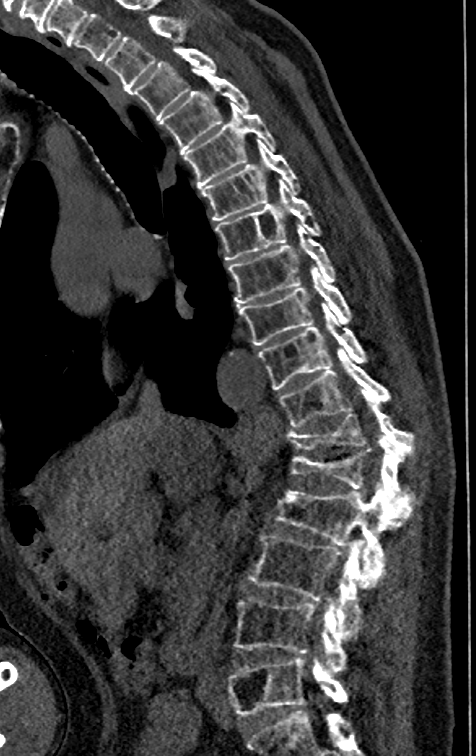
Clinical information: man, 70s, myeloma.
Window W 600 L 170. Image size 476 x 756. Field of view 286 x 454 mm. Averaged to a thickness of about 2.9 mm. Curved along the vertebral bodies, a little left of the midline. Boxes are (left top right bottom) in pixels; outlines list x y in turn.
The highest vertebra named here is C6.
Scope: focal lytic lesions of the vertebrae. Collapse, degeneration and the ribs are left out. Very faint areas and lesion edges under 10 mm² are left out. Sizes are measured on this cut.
Spine CT, sagittal reformat, conventional reconstruction; low-dose, no contrast.
Vertebrae in view: C6 to L5.
Lesions:
- 7 mm focal lytic lesion, at (84 28 93 37).
- 6 mm focal lytic lesion, at (108 30 115 36).
- 8 mm focal lytic lesion, at (115 52 122 63).
- 8 mm focal lytic lesion, at (137 51 148 62).
- 16 mm focal lytic lesion, at (142 87 161 109).
- 20 mm focal lytic lesion, outline (181 113 185 114 185 116 182 118 179 127 186 127 190 133 185 139 187 141 186 144 181 141 181 137 177 132 178 127 173 124 172 125 168 120 175 114).
- 6 mm focal lytic lesion, at (193 105 200 114).
- 5 mm focal lytic lesion, in 2 parts (size of the first), (202 159 208 167) and (222 149 229 156).
- 12 mm focal lytic lesion, in 2 parts (size of the first), (215 195 229 214) and (234 178 250 195).
- 19 mm focal lytic lesion, in 3 parts (size of the first), (237 217 255 247), (258 212 275 237) and (224 227 236 253).
- 7 mm focal lytic lesion, at (307 216 312 226).
- 5 mm focal lytic lesion, at (247 270 252 277).
- 18 mm focal lytic lesion, at (268 253 286 281).
- 25 mm focal lytic lesion, outline (276 307 281 309 286 324 283 326 274 327 271 330 265 330 265 335 261 338 258 338 256 335 254 322 247 312 253 312 256 315 263 316 267 321 270 321 271 318 274 316).
- 19 mm focal lytic lesion, in 3 parts (size of the first), outline (273 352 278 353 280 357 281 368 283 370 283 378 279 382 274 377 271 367 272 365 268 362 265 357 266 354 268 354 271 357), (284 343 296 357) and (287 360 299 371).
- 7 mm focal lytic lesion, at (305 331 314 342).
- 13 mm focal lytic lesion, at (302 392 322 412).
- 21 mm focal lytic lesion, in 2 parts (size of the first), outline (320 504 322 505 320 511 321 513 327 507 333 507 336 510 347 512 348 519 335 519 334 515 332 513 329 513 325 518 325 523 321 523 317 519 315 520 315 516 318 513 318 507 320 506) and (284 504 304 519).
- 34 mm focal lytic lesion, outline (290 551 309 551 317 553 307 557 309 563 302 563 295 566 298 570 303 571 300 577 303 581 284 582 267 580 268 577 273 576 274 573 282 571 276 569 272 563 284 561 285 558 291 557 293 554).
- 28 mm focal lytic lesion, outline (261 669 266 671 265 682 262 687 263 692 256 701 252 702 252 707 249 710 243 710 243 705 240 704 233 687 240 678 248 678 253 672 258 672).